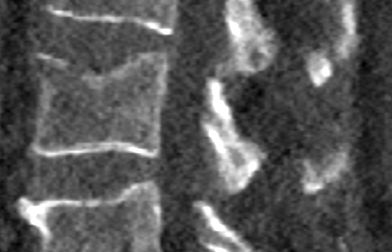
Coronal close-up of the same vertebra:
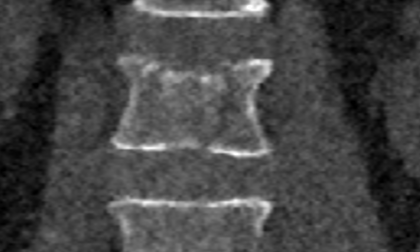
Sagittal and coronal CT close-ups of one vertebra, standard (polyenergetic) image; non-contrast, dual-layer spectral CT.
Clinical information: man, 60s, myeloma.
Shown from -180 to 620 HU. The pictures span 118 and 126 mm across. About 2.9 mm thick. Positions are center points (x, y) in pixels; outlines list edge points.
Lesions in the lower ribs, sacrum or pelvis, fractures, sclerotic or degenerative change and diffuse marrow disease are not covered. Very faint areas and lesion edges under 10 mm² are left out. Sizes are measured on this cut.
Region: lumbar spine.
The pictures are centered on L3. Neighbors in view: L2 and L4.
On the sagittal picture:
Partly shown lytic lesion, at center (75, 6). 12 by 9 mm lytic lesion, at center (69, 94). 23 by 9 mm lytic lesion, at center (89, 219).
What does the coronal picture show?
12 by 8 mm lytic lesion, at center (232, 94). Lytic lesion, partly shown, outline (236, 207) (251, 207) (262, 211) (252, 220) (251, 231) (255, 239) (247, 251) (231, 251) (234, 245) (229, 237) (215, 236) (210, 231) (202, 229) (218, 226) (224, 221) (225, 213).
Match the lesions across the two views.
Sagittal center (69, 94) matches coronal center (232, 94); AP 10 mm, transverse 9 mm, craniocaudal 11 mm.